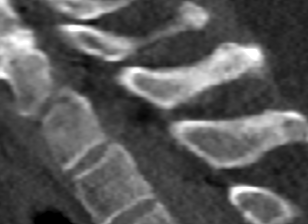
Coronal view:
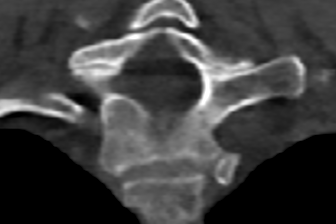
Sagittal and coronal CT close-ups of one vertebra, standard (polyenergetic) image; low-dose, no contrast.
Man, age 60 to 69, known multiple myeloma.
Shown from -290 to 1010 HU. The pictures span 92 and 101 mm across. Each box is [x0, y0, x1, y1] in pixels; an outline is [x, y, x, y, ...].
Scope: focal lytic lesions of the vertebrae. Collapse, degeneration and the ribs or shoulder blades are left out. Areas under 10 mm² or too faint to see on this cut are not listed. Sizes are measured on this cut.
The pictures show the cervical and thoracic spine.
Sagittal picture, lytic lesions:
No focal lytic lesion is marked on this image.
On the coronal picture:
No lytic lesion was outlined on this cut.